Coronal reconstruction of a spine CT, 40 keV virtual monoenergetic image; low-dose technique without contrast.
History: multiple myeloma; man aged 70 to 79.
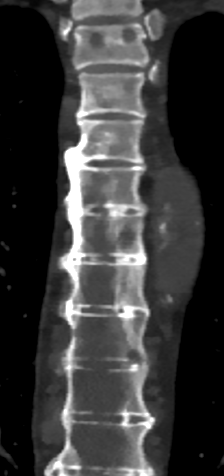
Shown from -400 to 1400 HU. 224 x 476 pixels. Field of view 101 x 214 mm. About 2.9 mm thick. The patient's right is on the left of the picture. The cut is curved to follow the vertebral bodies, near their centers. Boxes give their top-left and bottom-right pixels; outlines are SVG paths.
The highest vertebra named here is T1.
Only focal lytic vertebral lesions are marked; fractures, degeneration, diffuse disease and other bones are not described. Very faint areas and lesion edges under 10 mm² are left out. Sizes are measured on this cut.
The image shows T1 to T10.
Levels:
T1: x1=71 y1=0 x2=143 y2=19; T2: x1=73 y1=23 x2=150 y2=68; T3: x1=77 y1=73 x2=145 y2=116; T4: x1=66 y1=120 x2=143 y2=162; T5: x1=66 y1=163 x2=145 y2=212; T6: x1=68 y1=208 x2=145 y2=260; T7: x1=62 y1=259 x2=147 y2=310; T8: x1=65 y1=310 x2=147 y2=364; T9: x1=64 y1=364 x2=154 y2=420; T10: x1=47 y1=419 x2=154 y2=475
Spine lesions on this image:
Lytic lesion, 7 by 6 mm, at x1=90 y1=33 x2=102 y2=46. 7 by 6 mm lytic lesion, at x1=122 y1=29 x2=134 y2=41. Lytic lesion, 8 by 4 mm, at x1=92 y1=173 x2=108 y2=181. 15 by 13 mm lytic lesion, in 2 parts (size of the first), x1=86 y1=222 x2=115 y2=253 and x1=118 y1=226 x2=134 y2=246. Lytic lesion, 21 by 16 mm, at x1=81 y1=265 x2=115 y2=305. Lytic lesion, 23 by 20 mm, outline M82 317L106 318L104 323L109 332L119 336L115 342L117 352L114 356L91 360L87 356L75 355L77 348L83 344V338L77 332Z. 8 by 4 mm lytic lesion, at x1=127 y1=352 x2=143 y2=364. 27 by 20 mm lytic lesion, outline M78 369H105L110 373H119L122 380L128 384V388L124 390L125 400L114 411L94 412L77 409L73 373Z. 28 by 19 mm lytic lesion, outline M77 424L114 427L121 432L126 437L121 454L122 463L106 467L82 463L70 440L73 426Z.
Total: nine lytic lesions.